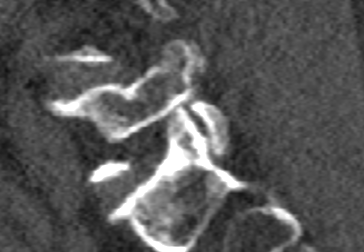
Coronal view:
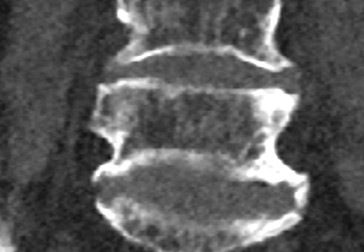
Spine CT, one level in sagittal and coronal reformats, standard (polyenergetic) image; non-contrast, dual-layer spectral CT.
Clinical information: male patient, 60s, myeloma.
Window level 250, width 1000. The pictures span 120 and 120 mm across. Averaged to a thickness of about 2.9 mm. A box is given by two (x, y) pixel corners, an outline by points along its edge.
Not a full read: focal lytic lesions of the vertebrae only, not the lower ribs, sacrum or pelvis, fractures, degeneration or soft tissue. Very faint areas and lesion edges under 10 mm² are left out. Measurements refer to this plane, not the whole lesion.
The pictures show the lumbar spine.
The pictures are centered on L5. Also in view: L4.
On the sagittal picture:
- Osteolytic lesion, 10 x 5 mm, outline (104, 94) (117, 95) (121, 101) (127, 103) (125, 113) (118, 113) (115, 108) (110, 109) (104, 104) (102, 101).
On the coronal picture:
- Osteolytic lesion, partly visible, seen as 3 separate areas, outline (242, 0) (270, 0) (267, 10) (264, 13) (258, 13) (255, 17) (258, 38) (253, 42) (251, 52) (237, 44) (225, 42) (221, 38) (221, 22) (226, 17) (227, 10) (230, 7) (236, 7), outline (175, 0) (208, 0) (199, 10) (197, 40) (183, 38) (180, 18) (185, 14) (185, 8) and outline (158, 24) (166, 29) (170, 36) (163, 44) (147, 47) (144, 41).
- Osteolytic lesion, 6 x 2 mm, at (103, 96)-(110, 113).
- Osteolytic lesion, 19 x 13 mm, seen as 3 separate areas, of which the first was measured, outline (148, 93) (154, 94) (161, 106) (168, 105) (175, 113) (176, 120) (181, 124) (173, 131) (173, 141) (168, 146) (152, 147) (141, 132) (138, 110) (142, 105) (149, 104), outline (196, 94) (202, 95) (207, 107) (199, 112) (198, 122) (186, 118) (183, 111) (185, 107) (183, 97) and (123, 138)-(137, 154).
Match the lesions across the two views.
Sagittal (102, 94)-(128, 114) matches coronal (103, 96)-(110, 113); AP 9 mm, transverse 2 mm, craniocaudal 7 mm.